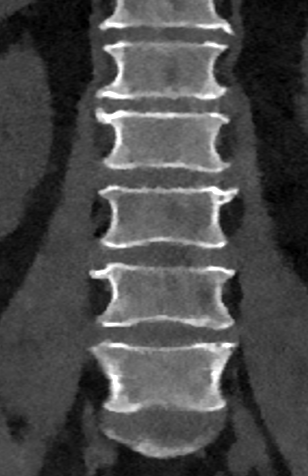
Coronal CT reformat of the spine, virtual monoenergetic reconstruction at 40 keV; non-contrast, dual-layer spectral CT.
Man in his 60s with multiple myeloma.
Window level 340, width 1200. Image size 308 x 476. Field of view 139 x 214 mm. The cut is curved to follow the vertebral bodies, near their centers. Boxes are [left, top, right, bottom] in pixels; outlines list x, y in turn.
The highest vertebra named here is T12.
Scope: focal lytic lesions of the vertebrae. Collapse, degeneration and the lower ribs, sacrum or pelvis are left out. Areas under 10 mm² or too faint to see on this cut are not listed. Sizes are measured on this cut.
The image shows T12 to L5.
Levels:
T12: [100, 0, 231, 31]; L1: [98, 43, 225, 98]; L2: [96, 111, 227, 171]; L3: [100, 186, 236, 247]; L4: [90, 263, 234, 327]; L5: [92, 343, 234, 411]
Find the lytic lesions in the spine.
[{"label": "osteolytic lesion", "size": "partly visible", "location": "[172, 0, 182, 10]"},
{"label": "osteolytic lesion", "size": "0.9 x 0.7 cm", "location": "[162, 69, 177, 84]"}]